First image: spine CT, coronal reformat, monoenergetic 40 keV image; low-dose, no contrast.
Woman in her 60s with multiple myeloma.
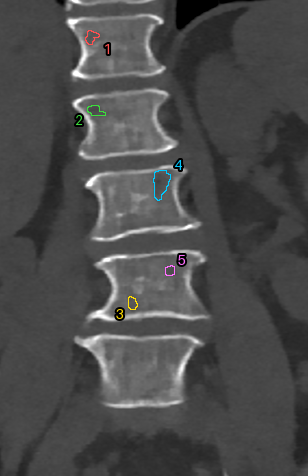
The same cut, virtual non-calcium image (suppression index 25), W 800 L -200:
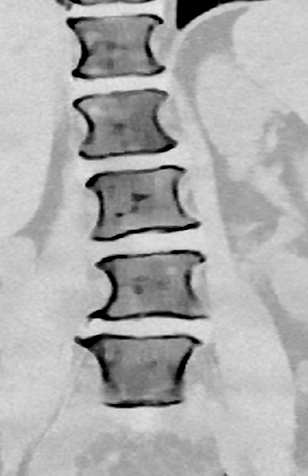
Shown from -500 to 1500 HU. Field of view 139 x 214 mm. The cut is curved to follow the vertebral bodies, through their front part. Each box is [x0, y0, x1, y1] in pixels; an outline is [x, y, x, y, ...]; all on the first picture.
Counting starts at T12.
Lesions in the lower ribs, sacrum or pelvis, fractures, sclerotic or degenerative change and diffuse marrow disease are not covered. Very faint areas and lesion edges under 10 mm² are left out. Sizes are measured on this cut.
Vertebrae in view: T12 to L5.
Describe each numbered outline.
1. Lytic lesion, 0.6 x 0.5 cm, at [86, 31, 98, 43].
2. Lytic lesion, 0.8 x 0.4 cm, at [88, 106, 104, 114].
3. Lytic lesion, 0.6 x 0.3 cm, at [129, 297, 136, 308].
4. Lytic lesion, 1.3 x 0.7 cm, at [154, 171, 169, 199].
5. Lytic lesion, 0.4 x 0.3 cm, at [166, 266, 173, 274].